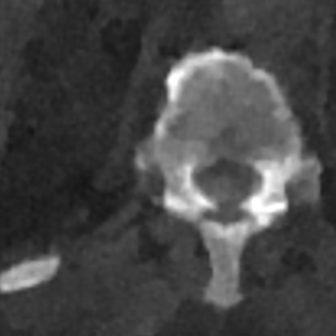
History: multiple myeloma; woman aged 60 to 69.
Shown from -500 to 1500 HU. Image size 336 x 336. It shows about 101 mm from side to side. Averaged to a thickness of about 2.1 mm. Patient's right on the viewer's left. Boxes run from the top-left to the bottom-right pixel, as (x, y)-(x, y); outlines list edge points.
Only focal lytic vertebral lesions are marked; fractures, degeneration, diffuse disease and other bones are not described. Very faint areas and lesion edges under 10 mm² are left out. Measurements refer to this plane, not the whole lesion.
Axial CT of the spine, zoomed in, monoenergetic 40 keV image; low-dose, no contrast.
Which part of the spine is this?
Region: thoracic spine.
Levels in the slice: T11 and T12.
The vertebra's cross-section is at (151, 49)-(300, 214).
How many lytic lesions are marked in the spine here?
One focal osteolytic lesion.
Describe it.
- 7 x 4 mm focal osteolytic lesion, at (169, 115)-(186, 135).